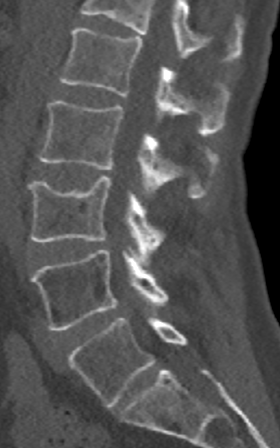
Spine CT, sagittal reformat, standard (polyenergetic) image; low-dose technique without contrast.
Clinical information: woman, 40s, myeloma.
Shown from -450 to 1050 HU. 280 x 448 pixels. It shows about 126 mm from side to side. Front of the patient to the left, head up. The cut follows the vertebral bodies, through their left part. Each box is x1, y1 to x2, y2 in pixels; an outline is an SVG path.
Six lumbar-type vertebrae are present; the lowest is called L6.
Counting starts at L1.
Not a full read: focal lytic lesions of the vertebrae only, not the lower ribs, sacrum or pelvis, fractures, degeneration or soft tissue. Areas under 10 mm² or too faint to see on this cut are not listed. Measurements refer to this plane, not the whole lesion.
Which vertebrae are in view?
Levels shown: L1 to L6.
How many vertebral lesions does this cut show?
Four lytic lesions.
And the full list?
Lytic lesion, 5 x 3 mm, at x1=78 y1=202 x2=85 y2=212.
Lytic lesion, 10 x 7 mm, at x1=43 y1=280 x2=58 y2=301.
Lytic lesion, 8 x 4 mm, at x1=51 y1=306 x2=61 y2=321.
Lytic lesion, 15 x 6 mm, at x1=92 y1=268 x2=104 y2=300.